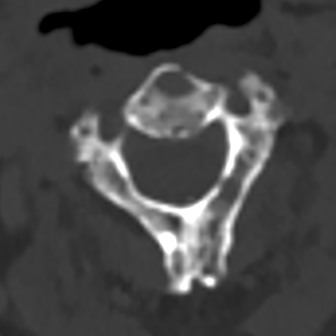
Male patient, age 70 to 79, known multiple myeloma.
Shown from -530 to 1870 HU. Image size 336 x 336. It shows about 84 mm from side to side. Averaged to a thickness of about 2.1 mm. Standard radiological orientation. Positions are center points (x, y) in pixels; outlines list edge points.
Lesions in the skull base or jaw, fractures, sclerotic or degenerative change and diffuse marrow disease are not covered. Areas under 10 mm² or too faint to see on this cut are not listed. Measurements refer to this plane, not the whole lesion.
Axial CT slice, enlarged on the vertebra, virtual monoenergetic reconstruction at 40 keV; low-dose, no contrast.
This is C2.
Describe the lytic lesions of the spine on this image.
9 x 6 mm lytic lesion, at center (173, 82).
Summary: one lytic lesion.